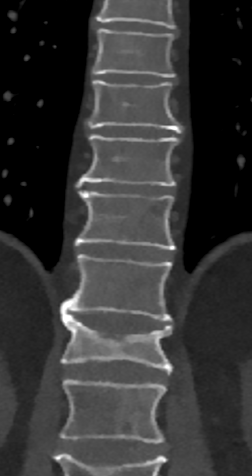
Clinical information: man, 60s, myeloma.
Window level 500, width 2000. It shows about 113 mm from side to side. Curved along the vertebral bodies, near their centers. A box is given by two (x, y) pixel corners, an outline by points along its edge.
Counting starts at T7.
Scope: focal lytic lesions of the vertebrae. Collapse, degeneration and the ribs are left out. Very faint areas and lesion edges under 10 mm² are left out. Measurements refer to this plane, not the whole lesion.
Spine CT, coronal reformat, monoenergetic 40 keV image; low-dose, no contrast.
Vertebrae in view: T7 to L3.
Recorded lesions:
[{"label": "focal osteolytic lesion", "size": "5 x 4 mm", "location": "(75, 394)-(84, 403)"}]